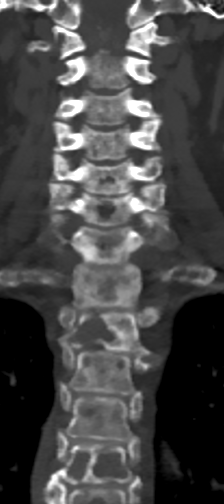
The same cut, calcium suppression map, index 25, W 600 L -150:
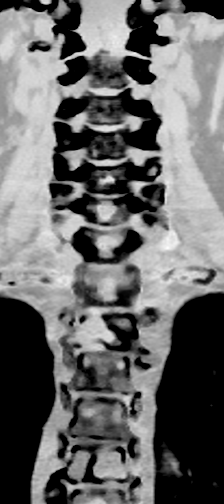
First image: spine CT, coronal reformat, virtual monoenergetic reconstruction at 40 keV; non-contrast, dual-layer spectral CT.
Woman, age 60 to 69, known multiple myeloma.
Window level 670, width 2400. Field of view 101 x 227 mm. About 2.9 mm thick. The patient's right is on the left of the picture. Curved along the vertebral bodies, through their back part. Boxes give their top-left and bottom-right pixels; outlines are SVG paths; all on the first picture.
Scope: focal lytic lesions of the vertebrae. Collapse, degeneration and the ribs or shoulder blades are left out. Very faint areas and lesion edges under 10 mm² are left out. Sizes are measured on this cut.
Levels shown: C1 to T6.
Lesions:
| Finding | Size | Location |
|---|---|---|
| lytic lesion | 5 x 2 mm | x1=103 y1=177 x2=114 y2=182 |
| lytic lesion | 8 x 7 mm | x1=97 y1=201 x2=114 y2=217 |
| lytic lesion | 18 x 14 mm | x1=72 y1=314 x2=111 y2=345 |
| lytic lesion | 7 x 4 mm | x1=81 y1=408 x2=96 y2=416 |
| lytic lesion | 4 x 4 mm | x1=111 y1=411 x2=120 y2=419 |
| lytic lesion | 16 x 11 mm | seen as 2 separate areas, of which the first was measured, x1=93 y1=453 x2=126 y2=477 and x1=67 y1=452 x2=89 y2=478 |
| lytic lesion | partly visible | x1=89 y1=498 x2=105 y2=503 |